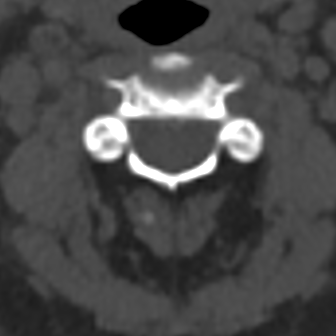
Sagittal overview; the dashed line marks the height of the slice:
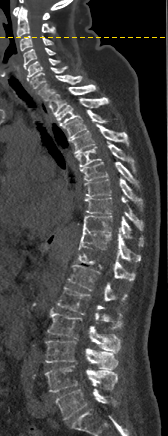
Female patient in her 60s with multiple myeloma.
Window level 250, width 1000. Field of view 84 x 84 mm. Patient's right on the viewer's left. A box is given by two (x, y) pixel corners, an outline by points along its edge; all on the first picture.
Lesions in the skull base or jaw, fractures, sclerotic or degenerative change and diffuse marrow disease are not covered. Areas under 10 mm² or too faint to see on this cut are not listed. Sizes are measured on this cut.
First image: axial CT slice, enlarged on the vertebra, conventional reconstruction; non-contrast, dual-layer spectral CT.
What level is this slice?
Levels in the slice: C2 and C3.
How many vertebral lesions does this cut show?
No focal lytic lesion is marked on this image.